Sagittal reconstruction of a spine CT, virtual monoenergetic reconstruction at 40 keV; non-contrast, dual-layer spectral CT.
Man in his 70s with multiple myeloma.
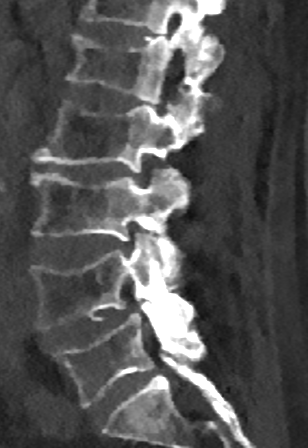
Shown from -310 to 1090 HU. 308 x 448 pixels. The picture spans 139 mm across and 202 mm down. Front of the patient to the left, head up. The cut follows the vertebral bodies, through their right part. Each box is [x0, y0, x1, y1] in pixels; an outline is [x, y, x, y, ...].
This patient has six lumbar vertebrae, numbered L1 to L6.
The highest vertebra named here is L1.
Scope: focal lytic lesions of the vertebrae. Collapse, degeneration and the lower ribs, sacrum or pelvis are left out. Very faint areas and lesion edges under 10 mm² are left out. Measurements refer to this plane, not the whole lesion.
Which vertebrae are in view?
Vertebrae in view: L1 to L6.
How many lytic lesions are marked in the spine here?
Three focal lytic lesions.
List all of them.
- 12 mm focal lytic lesion, at [121, 51, 140, 73].
- 19 mm focal lytic lesion, in 2 parts (size of the first), [48, 187, 71, 225] and [78, 189, 86, 197].
- 38 mm focal lytic lesion, outline [110, 259, 116, 259, 118, 265, 112, 267, 108, 279, 112, 285, 106, 292, 99, 297, 89, 294, 72, 297, 71, 303, 58, 315, 50, 311, 52, 309, 48, 305, 51, 299, 48, 296, 50, 291, 60, 291, 62, 296, 70, 296, 71, 294, 66, 291, 72, 284, 69, 280, 74, 276, 81, 282, 83, 273, 90, 269, 95, 272, 95, 281, 100, 285, 104, 273, 102, 270, 105, 266, 104, 262].